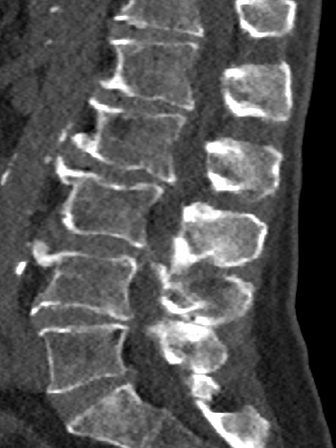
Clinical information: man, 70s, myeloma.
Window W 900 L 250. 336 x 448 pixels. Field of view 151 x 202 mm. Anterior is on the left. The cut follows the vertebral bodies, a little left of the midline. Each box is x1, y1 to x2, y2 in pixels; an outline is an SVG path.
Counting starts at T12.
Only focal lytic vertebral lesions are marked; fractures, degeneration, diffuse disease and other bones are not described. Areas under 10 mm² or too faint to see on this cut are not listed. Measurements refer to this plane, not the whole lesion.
Sagittal reconstruction of a spine CT, conventional reconstruction; low-dose, no contrast.
The image shows T12 to L5.
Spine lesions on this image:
12 x 9 mm focal lytic lesion, at x1=110 y1=116 x2=131 y2=140. Focal lytic lesion, 5 x 3 mm, at x1=113 y1=329 x2=120 y2=338.
In all, two focal lytic lesions on this image. The largest measures 12 x 9 mm.